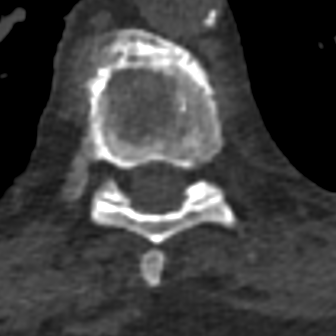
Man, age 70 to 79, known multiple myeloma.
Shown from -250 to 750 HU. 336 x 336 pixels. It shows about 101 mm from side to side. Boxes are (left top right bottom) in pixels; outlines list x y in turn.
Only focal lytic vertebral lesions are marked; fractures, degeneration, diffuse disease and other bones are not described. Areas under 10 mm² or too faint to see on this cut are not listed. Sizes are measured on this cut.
Transverse CT image centered on the spine, conventional image; low-dose, no contrast.
Region: thoracic spine.
Vertebra: (88 29 237 243).
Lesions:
Focal osteolytic lesion, 23 by 19 mm, outline (132 68 160 75 175 83 175 92 170 98 171 119 142 136 138 142 121 138 119 117 111 112 121 76).
Total: one focal osteolytic lesion.